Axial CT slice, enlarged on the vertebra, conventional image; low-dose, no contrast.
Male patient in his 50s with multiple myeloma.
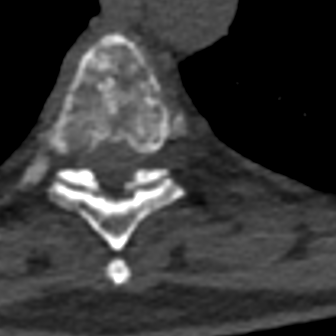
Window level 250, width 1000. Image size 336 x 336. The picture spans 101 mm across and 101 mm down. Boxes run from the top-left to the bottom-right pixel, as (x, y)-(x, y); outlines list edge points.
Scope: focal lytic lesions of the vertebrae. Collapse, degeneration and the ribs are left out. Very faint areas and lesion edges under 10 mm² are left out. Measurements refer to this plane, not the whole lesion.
The slice lies in the thoracic spine.
The vertebra's cross-section is at (50, 36)-(182, 249).
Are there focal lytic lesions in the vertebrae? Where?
[{"label": "osteolytic lesion", "size": "9 x 6 mm", "location": "(74, 84)-(97, 110)"},
{"label": "osteolytic lesion", "size": "9 x 5 mm", "location": "(111, 104)-(135, 129)"},
{"label": "osteolytic lesion", "size": "10 x 8 mm", "location": "(115, 65)-(146, 90)", "density": "mean about 70 HU"}]